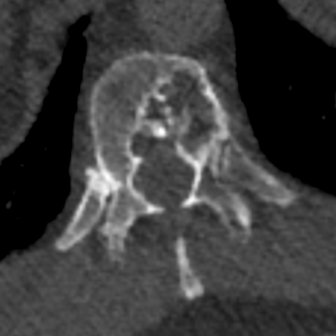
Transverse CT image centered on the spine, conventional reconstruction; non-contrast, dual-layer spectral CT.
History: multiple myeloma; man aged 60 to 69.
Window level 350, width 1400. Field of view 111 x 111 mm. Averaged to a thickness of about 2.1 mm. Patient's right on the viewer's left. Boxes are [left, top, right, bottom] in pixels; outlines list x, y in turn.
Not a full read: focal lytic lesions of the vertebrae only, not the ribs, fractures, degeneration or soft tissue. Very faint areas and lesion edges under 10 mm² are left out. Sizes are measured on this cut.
Region: thoracic spine.
Spine lesions on this image:
[{"label": "focal osteolytic lesion", "size": "6 x 4 mm", "location": "[106, 81, 123, 96]"},
{"label": "focal osteolytic lesion", "size": "9 x 7 mm", "location": "[133, 134, 157, 156]"},
{"label": "focal osteolytic lesion", "size": "14 x 10 mm", "location": "[168, 72, 199, 114]"},
{"label": "focal osteolytic lesion", "size": "8 x 6 mm", "location": "[192, 116, 210, 138]"}]